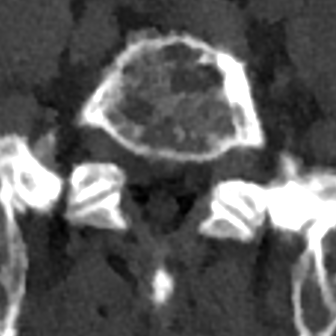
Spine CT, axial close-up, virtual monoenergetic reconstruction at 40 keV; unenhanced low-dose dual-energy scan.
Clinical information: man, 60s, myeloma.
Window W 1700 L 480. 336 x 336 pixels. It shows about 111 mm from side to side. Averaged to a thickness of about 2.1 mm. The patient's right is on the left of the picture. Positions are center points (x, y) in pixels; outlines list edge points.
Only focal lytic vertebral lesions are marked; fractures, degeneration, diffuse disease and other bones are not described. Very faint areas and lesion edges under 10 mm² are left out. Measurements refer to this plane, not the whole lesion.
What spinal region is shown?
Lumbar spine.
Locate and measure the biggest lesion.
23 x 16 mm focal osteolytic lesion, in 2 parts (size of the first), outline (178, 42) (198, 55) (193, 61) (196, 66) (213, 66) (219, 72) (219, 85) (210, 86) (207, 91) (182, 91) (177, 94) (171, 91) (170, 79) (162, 78) (163, 69) (157, 62) (160, 51) and outline (135, 87) (141, 87) (139, 96) (154, 105) (150, 119) (154, 125) (168, 116) (172, 120) (172, 131) (178, 143) (182, 143) (186, 138) (194, 140) (204, 137) (207, 147) (202, 151) (195, 146) (190, 151) (179, 151) (167, 146) (154, 147) (141, 141) (145, 127) (130, 121) (121, 112) (126, 105) (129, 88).